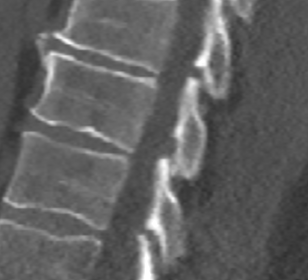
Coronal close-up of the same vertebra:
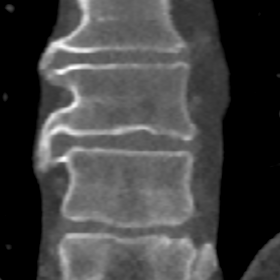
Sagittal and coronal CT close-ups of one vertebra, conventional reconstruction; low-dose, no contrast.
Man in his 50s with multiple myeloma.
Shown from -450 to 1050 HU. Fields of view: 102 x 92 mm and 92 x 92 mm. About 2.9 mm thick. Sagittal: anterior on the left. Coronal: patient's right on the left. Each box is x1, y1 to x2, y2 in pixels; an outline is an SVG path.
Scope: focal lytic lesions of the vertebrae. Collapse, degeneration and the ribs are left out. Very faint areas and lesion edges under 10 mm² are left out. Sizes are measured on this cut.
Region: thoracic spine.
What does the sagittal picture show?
- 6 x 3 mm focal osteolytic lesion, at x1=92 y1=110 x2=102 y2=126.
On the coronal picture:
10 x 6 mm focal osteolytic lesion, at x1=107 y1=107 x2=136 y2=125.
7 x 5 mm focal osteolytic lesion, at x1=140 y1=95 x2=156 y2=114.
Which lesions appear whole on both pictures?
The lesion at x1=92 y1=110 x2=102 y2=126 (sagittal) is the one at x1=107 y1=107 x2=136 y2=125 (coronal): 3 mm front to back, 10 mm side to side, 6 mm tall.